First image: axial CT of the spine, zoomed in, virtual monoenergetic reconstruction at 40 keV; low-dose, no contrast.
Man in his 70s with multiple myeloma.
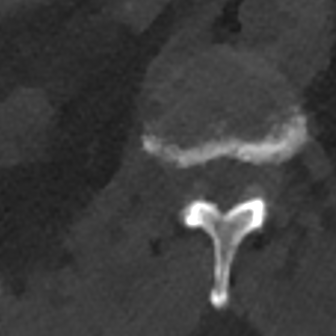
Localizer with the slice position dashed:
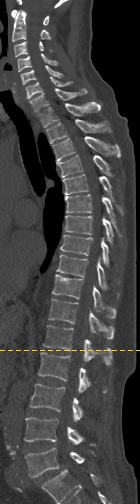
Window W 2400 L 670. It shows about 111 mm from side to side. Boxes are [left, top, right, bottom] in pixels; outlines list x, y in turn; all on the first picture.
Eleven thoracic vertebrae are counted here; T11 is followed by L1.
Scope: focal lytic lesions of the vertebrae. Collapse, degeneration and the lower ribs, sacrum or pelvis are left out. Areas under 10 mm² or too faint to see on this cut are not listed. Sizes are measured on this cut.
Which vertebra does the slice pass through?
The slice passes through L1.
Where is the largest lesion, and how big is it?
No lytic lesion was outlined on this cut.